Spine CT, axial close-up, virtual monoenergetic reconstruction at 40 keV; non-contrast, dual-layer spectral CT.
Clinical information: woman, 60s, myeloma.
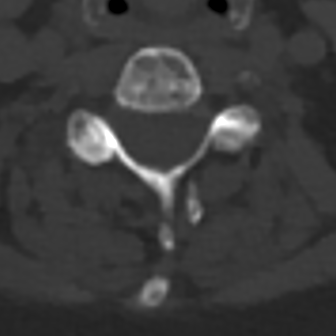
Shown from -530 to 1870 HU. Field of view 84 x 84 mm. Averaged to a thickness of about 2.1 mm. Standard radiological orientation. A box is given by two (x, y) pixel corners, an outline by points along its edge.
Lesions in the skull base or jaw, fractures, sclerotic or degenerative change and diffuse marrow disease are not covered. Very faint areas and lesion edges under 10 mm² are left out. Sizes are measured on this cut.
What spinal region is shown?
Region: cervical spine.
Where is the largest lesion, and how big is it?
- Focal osteolytic lesion, 8 x 3 mm, outline (165, 56) (179, 60) (187, 77) (181, 78) (170, 69) (163, 62).